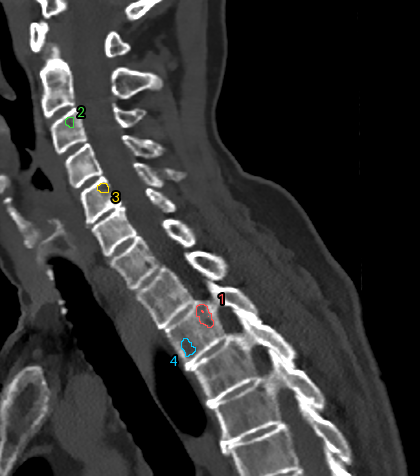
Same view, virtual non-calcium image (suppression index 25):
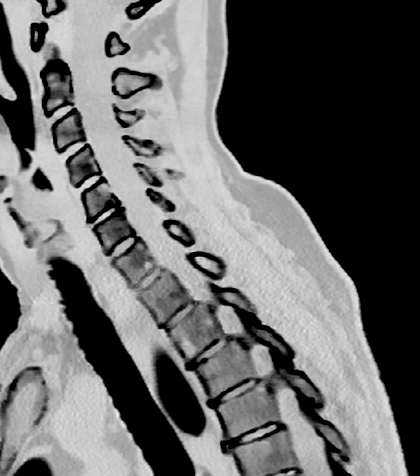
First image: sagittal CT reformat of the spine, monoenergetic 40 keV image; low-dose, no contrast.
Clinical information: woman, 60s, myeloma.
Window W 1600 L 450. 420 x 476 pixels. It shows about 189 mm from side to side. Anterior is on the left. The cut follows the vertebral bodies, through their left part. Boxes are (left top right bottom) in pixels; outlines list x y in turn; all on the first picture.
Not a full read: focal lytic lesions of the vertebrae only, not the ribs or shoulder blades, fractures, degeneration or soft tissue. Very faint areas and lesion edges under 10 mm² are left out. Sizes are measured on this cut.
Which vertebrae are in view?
Levels shown: C1 to T6.
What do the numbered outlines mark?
1. 11 x 6 mm osteolytic lesion, at (197 305 212 326).
2. 4 x 3 mm osteolytic lesion, at (66 118 72 126).
3. 5 x 3 mm osteolytic lesion, at (98 184 107 191).
4. 8 x 5 mm osteolytic lesion, at (182 339 194 355).